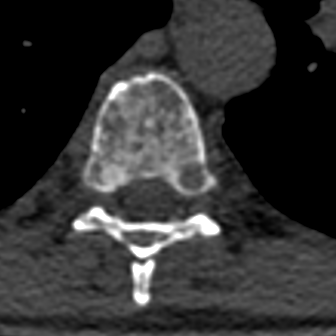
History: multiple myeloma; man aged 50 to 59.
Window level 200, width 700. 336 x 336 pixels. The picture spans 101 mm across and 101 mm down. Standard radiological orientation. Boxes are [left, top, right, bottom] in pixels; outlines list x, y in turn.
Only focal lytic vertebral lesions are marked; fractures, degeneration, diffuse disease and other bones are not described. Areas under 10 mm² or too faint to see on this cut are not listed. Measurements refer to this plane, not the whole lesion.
Axial CT of the spine, zoomed in, conventional image; unenhanced low-dose dual-energy scan.
Region: thoracic spine.
The slice cuts parts of T6 and T7.
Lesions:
6 by 4 mm osteolytic lesion, at [102, 119, 122, 132].
9 by 4 mm osteolytic lesion, at [124, 232, 153, 245].
12 by 6 mm osteolytic lesion, at [152, 81, 180, 112]; mean about 60 HU.
8 by 6 mm osteolytic lesion, at [179, 167, 200, 188].